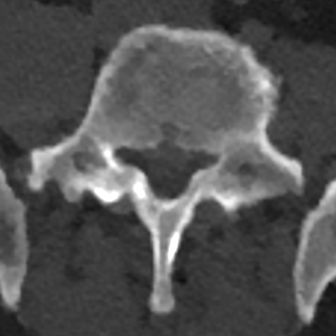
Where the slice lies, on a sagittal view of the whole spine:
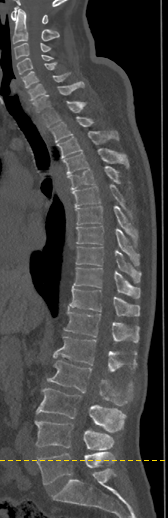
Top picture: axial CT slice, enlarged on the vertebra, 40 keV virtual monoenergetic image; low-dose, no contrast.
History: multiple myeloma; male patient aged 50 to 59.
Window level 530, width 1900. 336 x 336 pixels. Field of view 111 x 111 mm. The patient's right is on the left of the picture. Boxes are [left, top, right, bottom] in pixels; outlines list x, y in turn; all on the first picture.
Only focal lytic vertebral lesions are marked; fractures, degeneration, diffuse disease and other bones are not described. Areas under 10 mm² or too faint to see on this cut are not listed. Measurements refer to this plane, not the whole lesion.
The slice passes through L5.
Spine lesions on this image:
No lytic lesion is recorded on this cut.